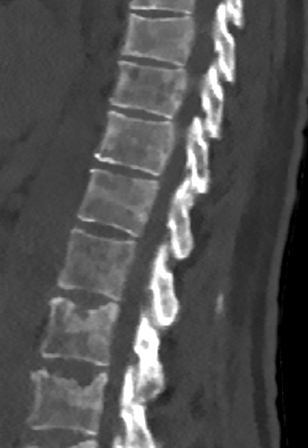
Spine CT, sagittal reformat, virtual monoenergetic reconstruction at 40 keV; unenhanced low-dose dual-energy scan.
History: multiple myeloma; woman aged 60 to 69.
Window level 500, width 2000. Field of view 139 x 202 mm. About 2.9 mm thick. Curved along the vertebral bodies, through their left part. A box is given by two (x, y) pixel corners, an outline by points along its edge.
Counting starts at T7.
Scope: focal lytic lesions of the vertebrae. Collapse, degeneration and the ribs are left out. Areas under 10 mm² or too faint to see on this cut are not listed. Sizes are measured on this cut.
Levels shown: T7 to L3.
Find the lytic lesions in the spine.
5 by 3 mm focal lytic lesion, at (130, 70)-(137, 79). Focal lytic lesion, 5 by 3 mm, at (76, 278)-(85, 284). Focal lytic lesion, 12 by 5 mm, seen as 2 separate areas, of which the first was measured, (45, 331)-(67, 352) and (56, 310)-(61, 325).
Total: three focal lytic lesions. The largest measures 12 by 5 mm.